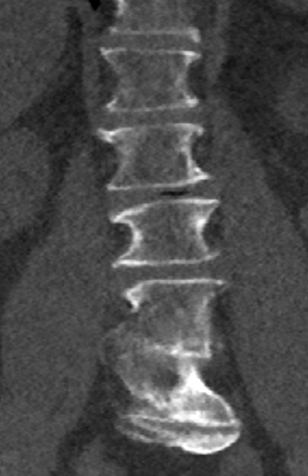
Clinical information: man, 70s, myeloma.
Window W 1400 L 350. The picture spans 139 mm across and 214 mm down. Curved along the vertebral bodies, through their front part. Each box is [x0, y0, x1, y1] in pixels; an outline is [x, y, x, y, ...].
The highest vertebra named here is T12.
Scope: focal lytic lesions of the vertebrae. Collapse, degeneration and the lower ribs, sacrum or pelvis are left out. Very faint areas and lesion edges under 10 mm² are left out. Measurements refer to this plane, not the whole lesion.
Coronal CT reformat of the spine, standard (polyenergetic) image; non-contrast, dual-layer spectral CT.
Levels shown: T12 to L5.
Findings:
11 mm lytic lesion, outline [126, 51, 136, 53, 137, 55, 134, 58, 136, 60, 141, 60, 139, 66, 135, 70, 128, 71, 125, 68, 125, 64, 118, 59, 118, 55]. 5 mm lytic lesion, at [138, 170, 148, 178]. Lytic lesion, 7 mm, at [130, 313, 139, 326]. 11 mm lytic lesion, at [170, 287, 187, 307]. Lytic lesion, 12 mm, outline [167, 371, 178, 375, 176, 384, 169, 387, 165, 385, 156, 385, 153, 381, 153, 375].
In all, five lytic lesions on this image.